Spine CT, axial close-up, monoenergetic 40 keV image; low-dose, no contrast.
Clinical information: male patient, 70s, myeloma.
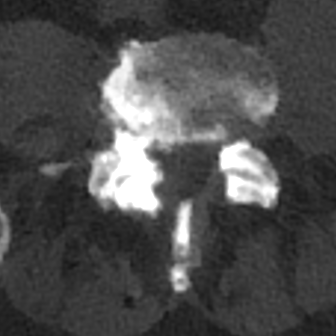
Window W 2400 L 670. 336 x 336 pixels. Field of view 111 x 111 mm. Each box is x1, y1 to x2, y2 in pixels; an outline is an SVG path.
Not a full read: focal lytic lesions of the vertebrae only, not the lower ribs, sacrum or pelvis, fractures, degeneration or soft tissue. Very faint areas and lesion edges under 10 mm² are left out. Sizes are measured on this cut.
The slice lies in the lumbar spine.
The slice cuts parts of L4 and L5.
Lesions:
No focal lytic lesion is marked on this image.